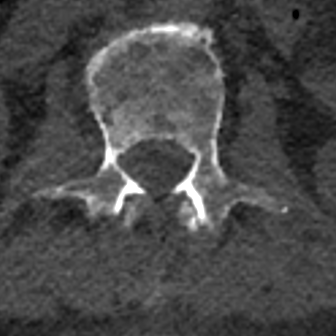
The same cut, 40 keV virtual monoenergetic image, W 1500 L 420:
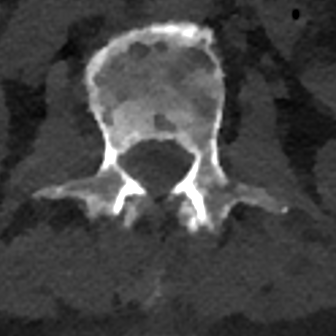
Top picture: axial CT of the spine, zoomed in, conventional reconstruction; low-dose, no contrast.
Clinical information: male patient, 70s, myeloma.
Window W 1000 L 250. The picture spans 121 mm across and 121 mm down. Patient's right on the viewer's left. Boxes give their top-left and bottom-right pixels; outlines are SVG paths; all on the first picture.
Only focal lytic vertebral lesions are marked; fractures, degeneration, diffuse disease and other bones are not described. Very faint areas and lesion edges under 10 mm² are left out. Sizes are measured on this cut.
Region: lumbar spine.
The slice cuts parts of L1 and L2.
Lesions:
6 mm osteolytic lesion, at x1=130 y1=44 x2=145 y2=57.
11 mm osteolytic lesion, at x1=190 y1=47 x2=213 y2=70.